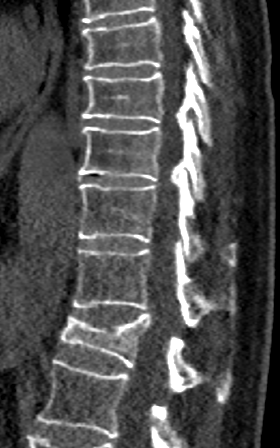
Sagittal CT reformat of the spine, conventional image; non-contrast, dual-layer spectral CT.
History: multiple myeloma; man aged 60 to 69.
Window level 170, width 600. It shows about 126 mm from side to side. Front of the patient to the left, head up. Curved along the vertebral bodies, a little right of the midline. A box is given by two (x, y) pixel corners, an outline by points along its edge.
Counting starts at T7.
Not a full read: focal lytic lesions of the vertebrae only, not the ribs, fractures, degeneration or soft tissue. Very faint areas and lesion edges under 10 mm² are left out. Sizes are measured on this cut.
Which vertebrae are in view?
Levels shown: T7 to L3.
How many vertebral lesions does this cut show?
One osteolytic lesion.
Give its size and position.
Osteolytic lesion, 16 mm, at (90, 132)-(110, 164).